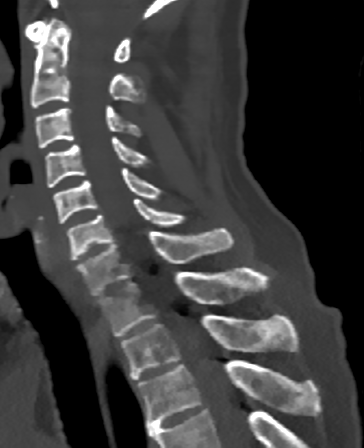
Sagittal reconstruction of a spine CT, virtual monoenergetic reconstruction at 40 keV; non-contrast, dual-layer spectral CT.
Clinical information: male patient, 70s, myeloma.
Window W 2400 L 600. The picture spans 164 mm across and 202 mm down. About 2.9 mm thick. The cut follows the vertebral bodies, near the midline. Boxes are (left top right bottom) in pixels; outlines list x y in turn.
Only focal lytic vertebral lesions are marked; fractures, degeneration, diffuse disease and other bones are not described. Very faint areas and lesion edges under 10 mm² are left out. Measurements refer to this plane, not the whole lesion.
Levels shown: C1 to T4.
Levels:
C1: (26 21 131 62)
C2: (31 18 143 107)
C3: (36 106 140 147)
C4: (45 137 146 185)
C5: (54 168 159 222)
C6: (67 199 185 259)
C7: (78 228 231 295)
T1: (99 267 267 335)
T2: (122 314 296 379)
T3: (137 360 320 433)
T4: (152 410 308 447)
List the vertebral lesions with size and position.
Lytic lesion, 0.4 x 0.3 cm, at (80 196 87 204).